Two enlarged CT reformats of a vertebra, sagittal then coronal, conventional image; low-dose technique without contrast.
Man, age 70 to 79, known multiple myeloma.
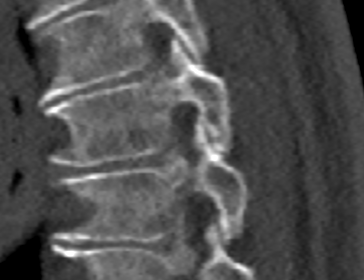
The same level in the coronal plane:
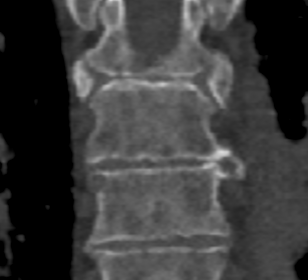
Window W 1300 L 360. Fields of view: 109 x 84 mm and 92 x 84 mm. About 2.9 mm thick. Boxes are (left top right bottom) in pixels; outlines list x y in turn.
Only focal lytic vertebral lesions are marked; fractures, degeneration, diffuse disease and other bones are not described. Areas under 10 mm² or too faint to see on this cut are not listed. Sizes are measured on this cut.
Region: thoracic spine.
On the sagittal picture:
5 mm osteolytic lesion, at (129 129 142 143).
6 mm osteolytic lesion, at (130 175 148 184).
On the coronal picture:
7 mm osteolytic lesion, at (96 131 118 146).
5 mm osteolytic lesion, at (126 218 139 234).
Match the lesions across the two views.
The lesion at (129 129 142 143) (sagittal) is the one at (96 131 118 146) (coronal): 4 mm front to back, 7 mm side to side, 5 mm tall.